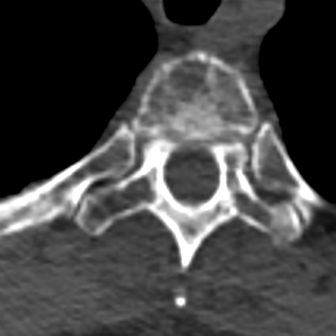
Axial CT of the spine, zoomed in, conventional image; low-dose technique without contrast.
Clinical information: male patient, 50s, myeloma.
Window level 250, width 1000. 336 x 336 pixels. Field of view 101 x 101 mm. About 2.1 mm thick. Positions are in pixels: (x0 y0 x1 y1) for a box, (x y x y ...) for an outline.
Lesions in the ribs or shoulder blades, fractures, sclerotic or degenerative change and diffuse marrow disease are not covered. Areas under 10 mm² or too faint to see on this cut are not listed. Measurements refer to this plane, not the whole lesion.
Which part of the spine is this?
Region: thoracic spine.
The slice cuts parts of T2 and T3.
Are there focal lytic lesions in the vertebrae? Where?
- Focal lytic lesion, 12 by 10 mm, seen as 3 separate areas, of which the first was measured, (169 62 206 101), outline (219 70 228 74 241 90 241 99 250 112 247 116 236 120 223 118 223 111 237 111 239 103 217 84) and (150 87 162 107).